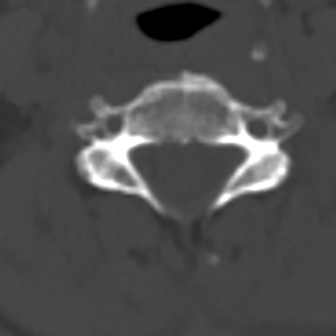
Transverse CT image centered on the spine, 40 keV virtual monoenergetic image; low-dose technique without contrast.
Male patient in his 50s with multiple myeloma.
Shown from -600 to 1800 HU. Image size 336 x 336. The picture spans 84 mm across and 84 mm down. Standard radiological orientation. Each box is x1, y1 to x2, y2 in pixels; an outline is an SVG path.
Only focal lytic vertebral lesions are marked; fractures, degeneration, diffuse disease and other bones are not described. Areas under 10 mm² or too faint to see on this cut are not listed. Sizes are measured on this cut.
Cervical spine.
Level: C4.
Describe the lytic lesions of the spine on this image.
No lytic lesion was outlined on this cut.